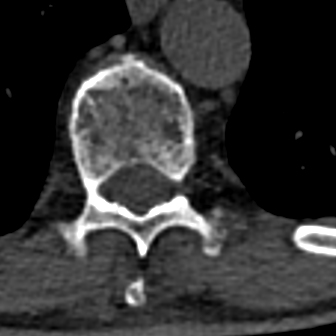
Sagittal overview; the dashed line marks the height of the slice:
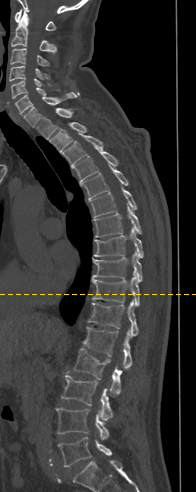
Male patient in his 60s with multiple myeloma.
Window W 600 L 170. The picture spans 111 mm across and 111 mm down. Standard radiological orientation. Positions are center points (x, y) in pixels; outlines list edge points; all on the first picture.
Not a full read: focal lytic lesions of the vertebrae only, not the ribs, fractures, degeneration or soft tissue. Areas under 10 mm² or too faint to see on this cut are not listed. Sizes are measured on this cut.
First image: axial CT of the spine, zoomed in, conventional image; low-dose technique without contrast.
The slice cuts parts of T9 and T10.
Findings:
0.8 x 0.5 cm focal lytic lesion, in 2 parts (size of the first), outline (82, 105) (89, 109) (92, 123) (86, 128) (79, 129) (78, 110) and center (97, 138).
0.7 x 0.4 cm focal lytic lesion, in 2 parts (size of the first), center (138, 89) and center (160, 95).
0.8 x 0.6 cm focal lytic lesion, outline (165, 123) (177, 123) (181, 134) (180, 142) (174, 142) (164, 135) (161, 127).